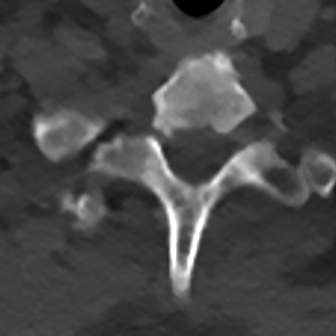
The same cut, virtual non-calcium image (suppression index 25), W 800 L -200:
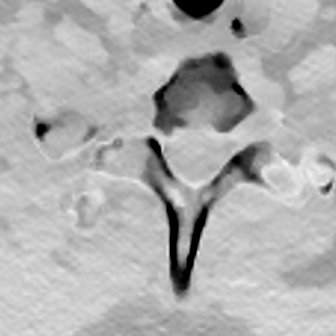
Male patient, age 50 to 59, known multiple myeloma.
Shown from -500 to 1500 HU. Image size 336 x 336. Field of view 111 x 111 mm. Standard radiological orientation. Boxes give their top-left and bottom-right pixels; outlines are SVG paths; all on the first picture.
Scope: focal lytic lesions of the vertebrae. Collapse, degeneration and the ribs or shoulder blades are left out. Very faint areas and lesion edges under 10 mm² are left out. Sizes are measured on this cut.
Top picture: spine CT, axial close-up, 40 keV virtual monoenergetic image; low-dose, no contrast.
Region: cervical and thoracic spine.
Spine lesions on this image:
No focal lytic lesion is marked on this image.